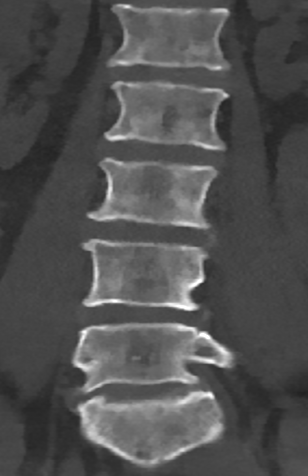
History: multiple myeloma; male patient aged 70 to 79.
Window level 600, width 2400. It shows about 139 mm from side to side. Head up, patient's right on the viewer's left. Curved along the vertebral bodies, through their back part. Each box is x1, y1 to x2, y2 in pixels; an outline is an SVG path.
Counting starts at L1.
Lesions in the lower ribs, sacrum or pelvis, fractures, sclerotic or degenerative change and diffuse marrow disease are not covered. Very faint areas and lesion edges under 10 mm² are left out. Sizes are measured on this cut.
Coronal reconstruction of a spine CT, 40 keV virtual monoenergetic image; low-dose, no contrast.
The image shows L1 to L5.
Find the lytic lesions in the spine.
No lytic lesion is recorded on this cut.